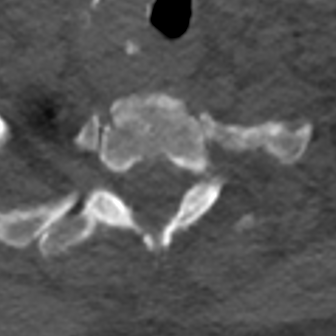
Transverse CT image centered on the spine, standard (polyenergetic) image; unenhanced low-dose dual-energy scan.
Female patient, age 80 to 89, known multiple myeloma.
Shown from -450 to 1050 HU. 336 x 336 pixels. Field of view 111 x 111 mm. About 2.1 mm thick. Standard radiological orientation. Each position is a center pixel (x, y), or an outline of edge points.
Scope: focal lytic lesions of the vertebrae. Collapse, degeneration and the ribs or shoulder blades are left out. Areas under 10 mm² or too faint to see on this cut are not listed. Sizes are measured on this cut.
Region: cervical and thoracic spine.
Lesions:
No lytic lesion was outlined on this cut.